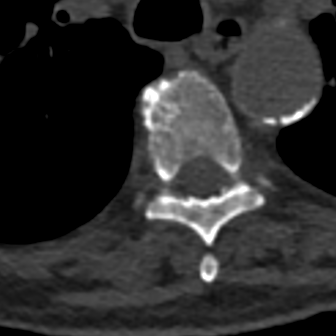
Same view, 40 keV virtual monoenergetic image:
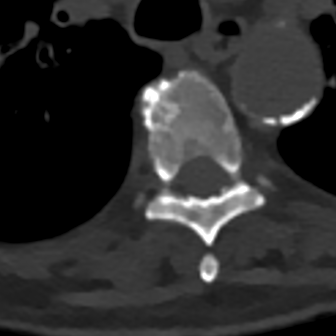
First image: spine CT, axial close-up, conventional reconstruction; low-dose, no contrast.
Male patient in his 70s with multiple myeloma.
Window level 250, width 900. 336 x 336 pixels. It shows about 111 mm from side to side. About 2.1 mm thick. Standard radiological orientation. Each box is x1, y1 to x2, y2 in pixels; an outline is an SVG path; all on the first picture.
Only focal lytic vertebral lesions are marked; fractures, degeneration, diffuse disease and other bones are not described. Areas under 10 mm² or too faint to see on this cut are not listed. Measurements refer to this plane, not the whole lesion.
Region: thoracic spine.
Recorded lesions:
No lytic lesion is recorded on this cut.